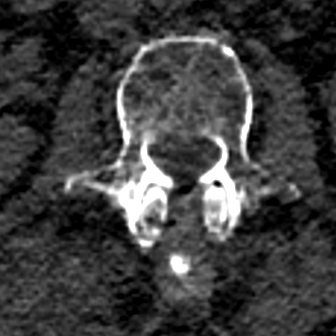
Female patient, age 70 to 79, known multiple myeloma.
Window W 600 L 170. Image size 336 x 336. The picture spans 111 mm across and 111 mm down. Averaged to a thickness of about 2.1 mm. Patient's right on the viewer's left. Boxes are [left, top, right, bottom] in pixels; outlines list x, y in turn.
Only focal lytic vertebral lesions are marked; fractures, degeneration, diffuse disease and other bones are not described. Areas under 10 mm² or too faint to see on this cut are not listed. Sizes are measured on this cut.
Axial CT of the spine, zoomed in, standard (polyenergetic) image; low-dose technique without contrast.
The slice lies in the lumbar spine.
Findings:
[{"label": "focal osteolytic lesion", "size": "7 x 5 mm", "location": "[123, 83, 143, 101]"},
{"label": "focal osteolytic lesion", "size": "11 x 8 mm", "location": "[198, 51, 231, 76]"}]